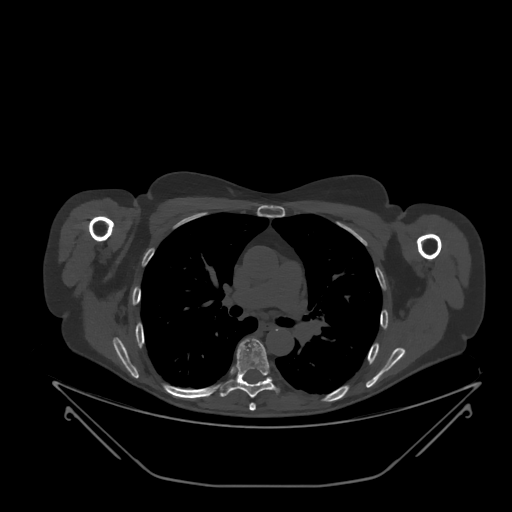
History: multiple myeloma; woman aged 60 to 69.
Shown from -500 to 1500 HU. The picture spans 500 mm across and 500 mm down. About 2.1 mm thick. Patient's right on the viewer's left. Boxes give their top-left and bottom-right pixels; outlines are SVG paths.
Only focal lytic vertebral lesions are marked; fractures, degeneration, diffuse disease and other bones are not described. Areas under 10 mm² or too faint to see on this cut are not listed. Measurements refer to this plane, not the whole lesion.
CT, axial slice, full field of view, 40 keV virtual monoenergetic image; unenhanced low-dose dual-energy scan.
Thoracic spine.
Vertebra: x1=220 y1=339 x2=278 y2=396.
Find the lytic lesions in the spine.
Focal lytic lesion, 20 by 9 mm, at x1=243 y1=340 x2=253 y2=358. Focal lytic lesion, 6 by 4 mm, at x1=250 y1=361 x2=254 y2=365.
In all, two focal lytic lesions on this image. The largest measures 20 by 9 mm.